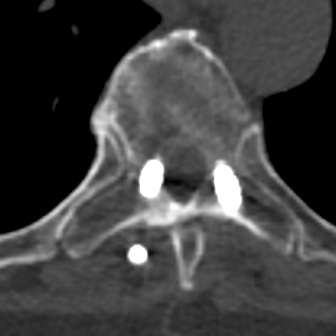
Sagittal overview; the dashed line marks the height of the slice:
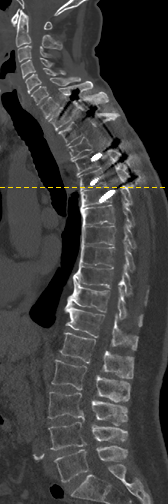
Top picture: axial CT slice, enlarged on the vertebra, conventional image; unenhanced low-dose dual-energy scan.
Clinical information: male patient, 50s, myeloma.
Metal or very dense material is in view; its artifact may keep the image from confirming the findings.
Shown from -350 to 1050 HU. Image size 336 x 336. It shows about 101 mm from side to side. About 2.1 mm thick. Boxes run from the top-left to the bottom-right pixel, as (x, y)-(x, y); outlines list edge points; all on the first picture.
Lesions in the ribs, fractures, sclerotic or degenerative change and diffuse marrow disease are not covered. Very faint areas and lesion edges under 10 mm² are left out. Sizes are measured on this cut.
The slice cuts parts of T5 and T6.
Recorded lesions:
No lytic lesion was outlined on this cut.